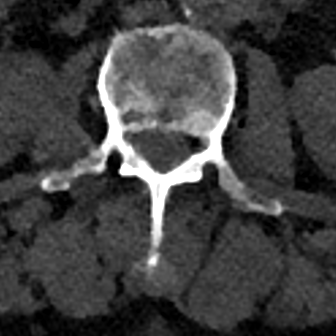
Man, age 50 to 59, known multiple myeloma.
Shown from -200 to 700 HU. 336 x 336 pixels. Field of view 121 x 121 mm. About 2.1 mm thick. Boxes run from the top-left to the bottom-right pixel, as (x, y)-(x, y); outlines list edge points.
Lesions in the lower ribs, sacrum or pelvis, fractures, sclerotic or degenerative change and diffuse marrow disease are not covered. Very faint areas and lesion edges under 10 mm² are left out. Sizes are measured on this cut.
Axial CT slice, enlarged on the vertebra, virtual monoenergetic reconstruction at 40 keV; unenhanced low-dose dual-energy scan.
The slice lies in the lumbar spine.
Findings:
8 by 5 mm lytic lesion, at (121, 109)-(143, 123).
Total: one lytic lesion.